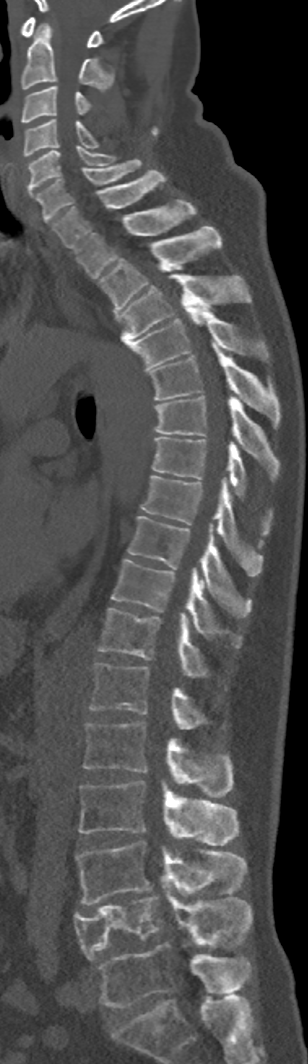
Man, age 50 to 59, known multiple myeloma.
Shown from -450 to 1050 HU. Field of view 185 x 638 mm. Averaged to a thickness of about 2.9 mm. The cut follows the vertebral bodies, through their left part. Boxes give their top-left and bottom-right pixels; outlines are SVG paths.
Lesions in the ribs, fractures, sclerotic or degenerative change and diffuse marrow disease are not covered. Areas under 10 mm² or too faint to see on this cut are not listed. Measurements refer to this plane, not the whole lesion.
Sagittal CT reformat of the spine, conventional image; unenhanced low-dose dual-energy scan.
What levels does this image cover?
The image shows C1 to L5.
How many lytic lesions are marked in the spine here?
Nine focal lytic lesions.
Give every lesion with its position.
Focal lytic lesion, 0.6 x 0.4 cm, at x1=118 y1=270 x2=124 y2=278.
Focal lytic lesion, 0.7 x 0.4 cm, at x1=156 y1=372 x2=164 y2=383.
Focal lytic lesion, 1.4 x 0.7 cm, at x1=156 y1=536 x2=168 y2=558; about 20 HU inside.
Focal lytic lesion, 1.1 x 0.6 cm, at x1=132 y1=631 x2=143 y2=647.
Focal lytic lesion, 1.4 x 0.9 cm, at x1=84 y1=808 x2=98 y2=828; about -10 HU inside.
Focal lytic lesion, 1.5 x 0.8 cm, seen as 2 separate areas, of which the first was measured, x1=86 y1=922 x2=101 y2=942 and x1=114 y1=912 x2=119 y2=919; about 40 HU inside.
Focal lytic lesion, 0.8 x 0.4 cm, at x1=141 y1=921 x2=149 y2=932.
Focal lytic lesion, 0.6 x 0.5 cm, at x1=180 y1=910 x2=187 y2=919.
Focal lytic lesion, 0.8 x 0.6 cm, seen as 2 separate areas, of which the first was measured, x1=156 y1=958 x2=165 y2=971 and x1=156 y1=976 x2=168 y2=987.